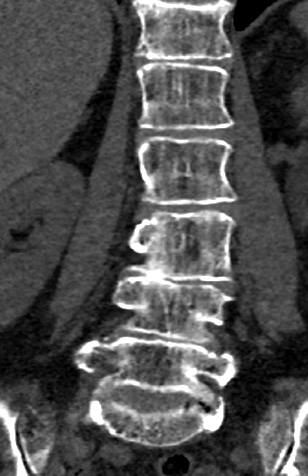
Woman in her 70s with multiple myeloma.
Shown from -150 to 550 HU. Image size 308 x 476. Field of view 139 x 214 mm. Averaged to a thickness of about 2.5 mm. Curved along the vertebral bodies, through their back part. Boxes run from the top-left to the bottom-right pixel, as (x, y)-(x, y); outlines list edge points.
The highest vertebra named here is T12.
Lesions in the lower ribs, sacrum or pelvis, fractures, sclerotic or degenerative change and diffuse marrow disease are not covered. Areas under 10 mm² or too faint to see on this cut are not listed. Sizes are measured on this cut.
Coronal CT reformat of the spine, conventional reconstruction; non-contrast, dual-layer spectral CT.
The image shows T12 to L5.
Vertebrae:
T12: (132, 0)-(233, 59); L1: (137, 63)-(233, 129); L2: (139, 137)-(235, 204); L3: (130, 211)-(234, 280); L4: (113, 277)-(228, 341); L5: (75, 338)-(235, 399)
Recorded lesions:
Lytic lesion, 6 x 4 mm, at (146, 86)-(156, 99). 22 x 10 mm lytic lesion, outline (187, 220) (194, 222) (193, 232) (189, 236) (198, 241) (198, 257) (187, 257) (176, 266) (176, 255) (180, 254) (183, 249) (186, 248) (185, 222); mean about 20 HU.
Summary: two lytic lesions. The largest measures 22 x 10 mm.